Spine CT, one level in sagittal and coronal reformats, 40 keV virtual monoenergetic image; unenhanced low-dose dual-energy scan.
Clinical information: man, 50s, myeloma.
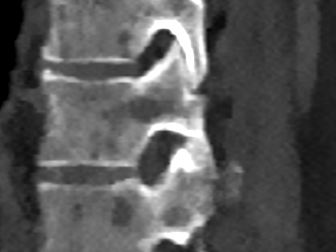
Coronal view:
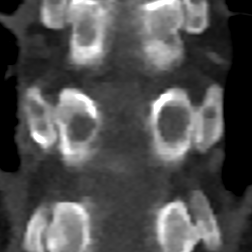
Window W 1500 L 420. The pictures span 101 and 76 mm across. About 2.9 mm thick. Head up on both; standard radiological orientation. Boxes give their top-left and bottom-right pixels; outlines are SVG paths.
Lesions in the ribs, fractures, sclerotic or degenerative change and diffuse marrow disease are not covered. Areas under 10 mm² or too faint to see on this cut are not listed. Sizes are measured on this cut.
Thoracic spine.
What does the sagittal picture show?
| Label | Size on this cut | Position |
|---|---|---|
| focal osteolytic lesion | 21 by 8 mm | outline M139 98L169 103L172 109L161 112L146 123L125 116L116 129H113L102 116L103 111L111 110L118 103Z |
| focal osteolytic lesion | 9 by 6 mm | outline M116 197H123L130 205V221L124 226L112 224Z |
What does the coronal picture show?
| Label | Size on this cut | Position |
|---|---|---|
| focal osteolytic lesion | 8 by 6 mm | outline M76 116H86L91 121V133L81 141L73 136L70 126Z |
| focal osteolytic lesion | 11 by 8 mm | outline M167 106H174L186 112V123L182 131L172 139L164 138L158 124L161 111Z |
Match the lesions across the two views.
The lesion at x1=102 y1=98 x2=172 y2=129 (sagittal) is the one at x1=70 y1=116 x2=91 y2=141 (coronal): 21 mm front to back, 6 mm side to side, 9 mm tall.